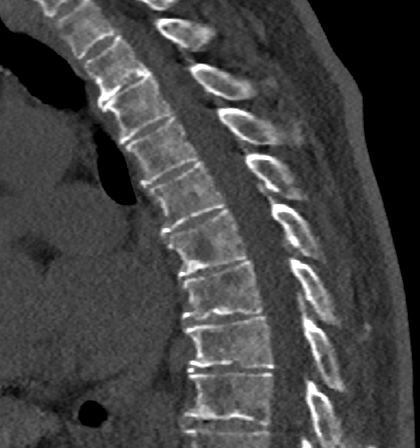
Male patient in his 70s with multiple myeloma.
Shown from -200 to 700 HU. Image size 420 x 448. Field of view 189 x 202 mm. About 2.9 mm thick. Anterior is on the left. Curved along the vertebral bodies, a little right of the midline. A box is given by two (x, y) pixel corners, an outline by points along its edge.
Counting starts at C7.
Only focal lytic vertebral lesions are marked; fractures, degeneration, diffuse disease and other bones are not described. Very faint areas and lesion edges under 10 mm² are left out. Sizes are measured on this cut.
Spine CT, sagittal reformat, conventional reconstruction; unenhanced low-dose dual-energy scan.
Vertebrae in view: C7 to T10.
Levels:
C7: (37, 0)-(66, 15); T1: (57, 0)-(173, 57); T2: (85, 18)-(211, 104); T3: (101, 64)-(274, 142); T4: (126, 108)-(300, 184); T5: (150, 152)-(299, 233); T6: (167, 198)-(318, 276); T7: (183, 259)-(337, 322); T8: (185, 302)-(343, 390); T9: (185, 370)-(360, 447); T10: (186, 429)-(312, 447)
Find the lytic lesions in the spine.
8 mm focal osteolytic lesion, at (57, 23)-(73, 35). 7 mm focal osteolytic lesion, at (97, 57)-(108, 71). Focal osteolytic lesion, 4 mm, at (107, 78)-(114, 84). 6 mm focal osteolytic lesion, at (122, 116)-(133, 127). Focal osteolytic lesion, 5 mm, at (168, 212)-(178, 221). 11 mm focal osteolytic lesion, at (195, 236)-(212, 260). 8 mm focal osteolytic lesion, at (222, 273)-(238, 283). Focal osteolytic lesion, 10 mm, at (202, 331)-(221, 349). 11 mm focal osteolytic lesion, at (210, 379)-(231, 398). 6 mm focal osteolytic lesion, at (252, 409)-(264, 419). Focal osteolytic lesion, partly shown, at (198, 436)-(208, 447).
Summary: eleven focal osteolytic lesions.